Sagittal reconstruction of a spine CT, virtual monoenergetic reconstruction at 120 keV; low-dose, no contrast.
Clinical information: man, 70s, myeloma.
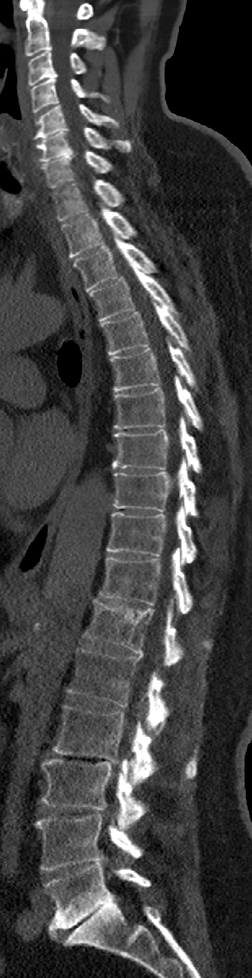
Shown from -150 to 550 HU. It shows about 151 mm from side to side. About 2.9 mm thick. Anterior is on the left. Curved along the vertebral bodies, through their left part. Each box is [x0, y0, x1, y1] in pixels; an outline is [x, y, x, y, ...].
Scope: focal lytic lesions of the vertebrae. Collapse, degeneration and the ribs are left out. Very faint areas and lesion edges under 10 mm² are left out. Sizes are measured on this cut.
Vertebrae in view: C1 to L5.
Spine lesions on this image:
Focal osteolytic lesion, 0.8 x 0.5 cm, at [121, 403, 130, 415]. Focal osteolytic lesion, 0.7 x 0.4 cm, in 2 parts (size of the first), [121, 626, 128, 636] and [132, 635, 137, 643].
In all, two focal osteolytic lesions on this image.